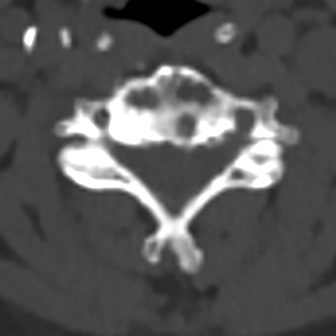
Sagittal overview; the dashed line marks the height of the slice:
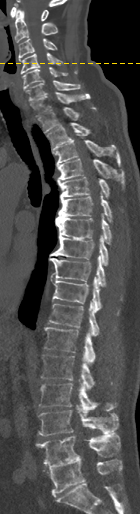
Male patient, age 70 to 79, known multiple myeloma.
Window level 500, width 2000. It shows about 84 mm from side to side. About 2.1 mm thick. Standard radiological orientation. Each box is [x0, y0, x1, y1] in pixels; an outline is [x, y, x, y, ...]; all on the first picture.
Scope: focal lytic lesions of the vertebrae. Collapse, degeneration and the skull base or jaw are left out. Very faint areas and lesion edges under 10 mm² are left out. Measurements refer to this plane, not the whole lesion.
First image: transverse CT image centered on the spine, virtual monoenergetic reconstruction at 40 keV; non-contrast, dual-layer spectral CT.
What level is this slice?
This is C4.
C4 lies at [55, 66, 296, 269].
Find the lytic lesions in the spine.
- Focal lytic lesion, 8 by 4 mm, at [126, 90, 158, 108].
- Focal lytic lesion, 9 by 5 mm, seen as 2 separate areas, of which the first was measured, [176, 80, 210, 104] and [178, 114, 195, 136].